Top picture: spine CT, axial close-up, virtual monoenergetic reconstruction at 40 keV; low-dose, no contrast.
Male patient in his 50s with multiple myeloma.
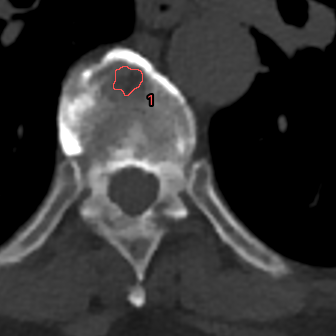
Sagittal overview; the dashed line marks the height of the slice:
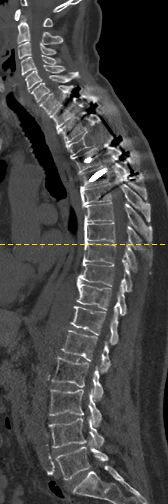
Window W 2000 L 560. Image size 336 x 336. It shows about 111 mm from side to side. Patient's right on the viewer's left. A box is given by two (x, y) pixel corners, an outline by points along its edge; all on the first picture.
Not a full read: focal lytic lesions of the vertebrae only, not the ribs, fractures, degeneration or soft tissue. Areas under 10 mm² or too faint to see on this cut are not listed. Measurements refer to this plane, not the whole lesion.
Levels in the slice: T8 and T9.
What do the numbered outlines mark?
1. 10 mm focal lytic lesion, outline (123, 67) (137, 70) (141, 74) (138, 85) (127, 94) (121, 88) (114, 87) (116, 71).